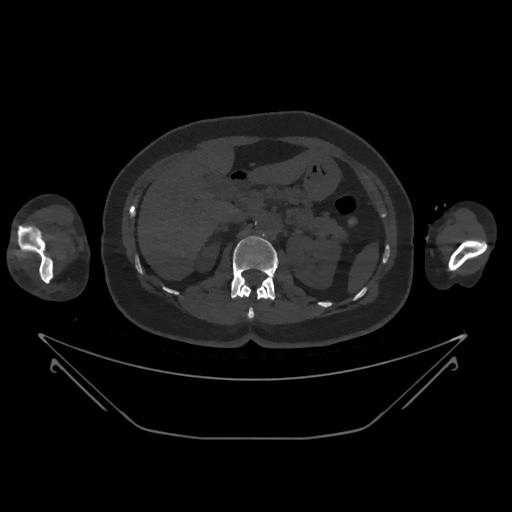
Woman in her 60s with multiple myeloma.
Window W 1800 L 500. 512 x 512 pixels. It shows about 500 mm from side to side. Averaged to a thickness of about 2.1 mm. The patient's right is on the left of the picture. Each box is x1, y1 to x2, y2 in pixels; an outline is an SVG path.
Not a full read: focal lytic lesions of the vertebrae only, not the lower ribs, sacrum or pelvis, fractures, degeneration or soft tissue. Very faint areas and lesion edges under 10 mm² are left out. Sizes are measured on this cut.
CT, axial slice, full field of view, 40 keV virtual monoenergetic image; non-contrast, dual-layer spectral CT.
Region: lumbar spine.
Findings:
No lytic lesion is recorded on this cut.